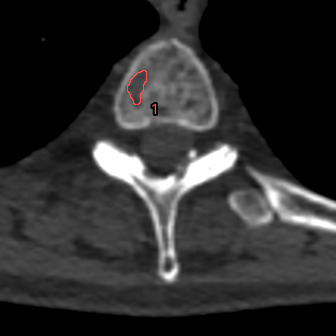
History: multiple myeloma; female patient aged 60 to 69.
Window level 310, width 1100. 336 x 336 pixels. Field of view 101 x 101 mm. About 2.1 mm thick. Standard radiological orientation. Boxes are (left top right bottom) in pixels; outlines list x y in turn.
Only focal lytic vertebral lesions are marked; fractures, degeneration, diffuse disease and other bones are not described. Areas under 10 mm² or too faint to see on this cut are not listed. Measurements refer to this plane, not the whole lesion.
Spine CT, axial close-up, conventional reconstruction; non-contrast, dual-layer spectral CT.
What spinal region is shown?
The slice lies in the thoracic spine.
The slice cuts parts of T3 and T4.
T3 lies at (96 39 233 281).
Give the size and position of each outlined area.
1. 10 x 5 mm focal osteolytic lesion, at (128 71 145 103).